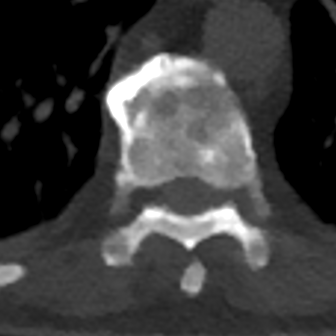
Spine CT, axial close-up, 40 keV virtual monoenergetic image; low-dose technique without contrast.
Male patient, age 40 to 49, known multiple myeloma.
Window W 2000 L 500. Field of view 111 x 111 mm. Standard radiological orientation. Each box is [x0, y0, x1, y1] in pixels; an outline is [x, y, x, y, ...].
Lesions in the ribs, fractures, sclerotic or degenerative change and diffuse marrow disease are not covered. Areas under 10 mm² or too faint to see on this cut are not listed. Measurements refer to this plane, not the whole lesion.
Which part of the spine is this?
Region: thoracic spine.
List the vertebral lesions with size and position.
No lytic lesion is recorded on this cut.